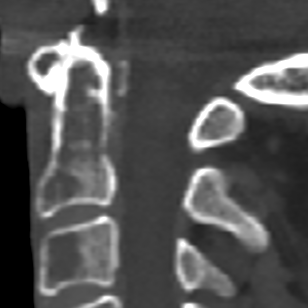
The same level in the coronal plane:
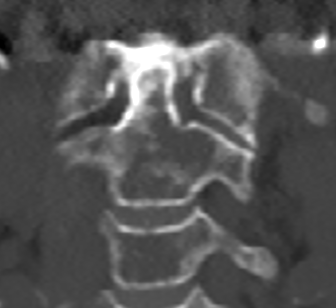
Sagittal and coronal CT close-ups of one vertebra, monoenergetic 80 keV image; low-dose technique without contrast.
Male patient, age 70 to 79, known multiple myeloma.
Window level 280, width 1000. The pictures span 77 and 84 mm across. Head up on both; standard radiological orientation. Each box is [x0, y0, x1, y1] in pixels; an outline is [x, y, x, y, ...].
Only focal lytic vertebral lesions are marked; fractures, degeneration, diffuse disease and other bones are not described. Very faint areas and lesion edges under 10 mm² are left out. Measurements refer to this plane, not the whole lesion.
Region: cervical spine.
The pictures are centered on C2. Neighbors in view: C1, C3 and C4.
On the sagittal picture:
[{"label": "focal lytic lesion", "size": "13 mm", "location": "in 3 parts (size of the first), [64, 95, 100, 144], [44, 170, 78, 199] and [60, 145, 74, 163]"},
{"label": "focal lytic lesion", "size": "5 mm", "location": "[72, 66, 90, 83]"},
{"label": "focal lytic lesion", "size": "13 mm", "location": "[48, 234, 78, 281]"}]
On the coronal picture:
[{"label": "focal lytic lesion", "size": "26 mm", "location": "outline [157, 104, 163, 106, 175, 127, 205, 134, 214, 142, 211, 161, 204, 174, 190, 167, 182, 168, 178, 162, 147, 162, 141, 170, 150, 177, 167, 176, 168, 190, 161, 198, 129, 198, 122, 191, 130, 166, 126, 140, 143, 134, 147, 139, 141, 144, 147, 151, 154, 153, 160, 147, 146, 122]"},
{"label": "focal lytic lesion", "size": "18 mm", "location": "[117, 233, 186, 282]"}]
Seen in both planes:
The lesion at [48, 234, 78, 281] (sagittal) is the one at [117, 233, 186, 282] (coronal): 8 mm front to back, 17 mm side to side, 12 mm tall.